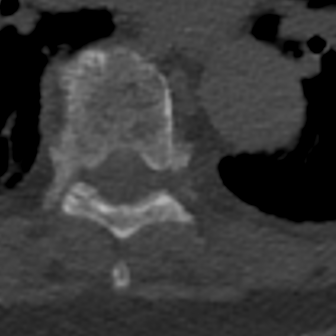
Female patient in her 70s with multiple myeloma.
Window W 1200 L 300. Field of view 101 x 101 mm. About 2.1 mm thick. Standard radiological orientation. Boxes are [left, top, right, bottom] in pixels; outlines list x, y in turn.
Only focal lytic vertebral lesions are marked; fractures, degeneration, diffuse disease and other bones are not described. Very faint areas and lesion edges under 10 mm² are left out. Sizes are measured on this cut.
Spine CT, axial close-up, virtual monoenergetic reconstruction at 80 keV; non-contrast, dual-layer spectral CT.
Thoracic spine.
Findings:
Osteolytic lesion, 6 x 5 mm, at [131, 121, 150, 137].